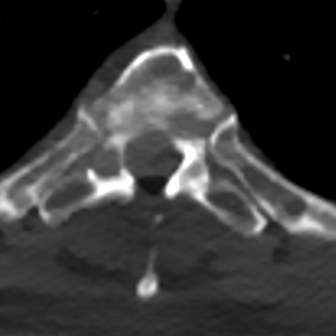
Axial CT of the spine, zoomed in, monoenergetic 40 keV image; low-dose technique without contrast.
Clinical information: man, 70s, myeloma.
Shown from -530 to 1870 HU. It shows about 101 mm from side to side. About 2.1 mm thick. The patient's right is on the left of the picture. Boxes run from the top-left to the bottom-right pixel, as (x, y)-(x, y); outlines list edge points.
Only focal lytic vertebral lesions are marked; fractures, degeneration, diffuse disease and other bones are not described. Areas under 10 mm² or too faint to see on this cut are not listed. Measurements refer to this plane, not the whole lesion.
Region: thoracic spine.
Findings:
0.9 x 0.6 cm focal lytic lesion, at (151, 56)-(178, 76).
0.5 x 0.3 cm focal lytic lesion, at (182, 75)-(194, 90).